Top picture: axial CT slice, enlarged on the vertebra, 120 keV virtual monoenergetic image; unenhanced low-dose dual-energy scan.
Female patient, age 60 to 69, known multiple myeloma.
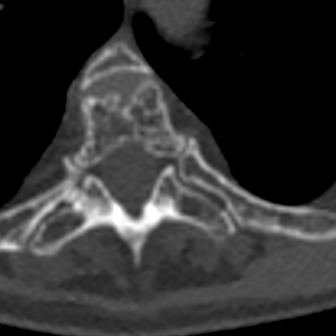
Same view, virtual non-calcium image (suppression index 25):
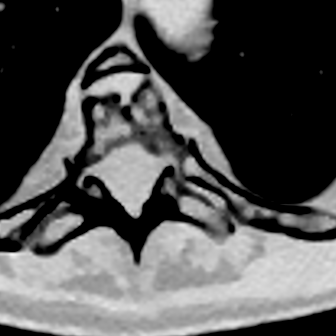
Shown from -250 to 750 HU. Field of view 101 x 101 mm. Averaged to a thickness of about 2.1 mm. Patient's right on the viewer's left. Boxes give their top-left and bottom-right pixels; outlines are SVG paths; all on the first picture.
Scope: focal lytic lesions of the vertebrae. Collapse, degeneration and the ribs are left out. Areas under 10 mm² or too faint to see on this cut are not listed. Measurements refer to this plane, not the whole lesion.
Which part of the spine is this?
Region: thoracic spine.
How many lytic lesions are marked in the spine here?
One focal lytic lesion.
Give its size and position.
11 mm focal lytic lesion, in 3 parts (size of the first), outline M112 119L125 125L129 132L96 140L95 132L100 128L107 130Z, x1=134 y1=109 x2=155 y2=124 and x1=147 y1=93 x2=155 y2=108.